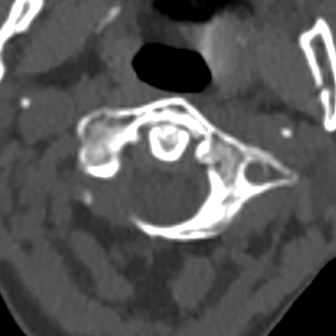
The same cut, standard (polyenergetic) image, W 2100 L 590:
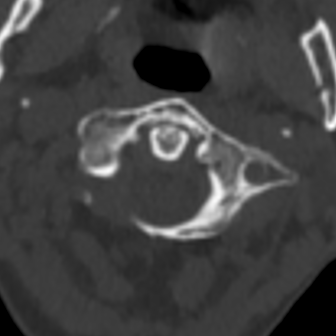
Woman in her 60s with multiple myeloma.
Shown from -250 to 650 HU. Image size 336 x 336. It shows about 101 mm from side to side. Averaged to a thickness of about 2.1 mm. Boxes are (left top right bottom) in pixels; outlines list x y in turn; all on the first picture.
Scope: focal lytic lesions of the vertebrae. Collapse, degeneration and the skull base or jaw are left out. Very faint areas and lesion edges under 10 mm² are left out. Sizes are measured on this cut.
Top picture: axial CT of the spine, zoomed in, virtual monoenergetic reconstruction at 80 keV; unenhanced low-dose dual-energy scan.
The slice cuts parts of C1 and C2.
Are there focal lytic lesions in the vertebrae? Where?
No lytic lesion was outlined on this cut.